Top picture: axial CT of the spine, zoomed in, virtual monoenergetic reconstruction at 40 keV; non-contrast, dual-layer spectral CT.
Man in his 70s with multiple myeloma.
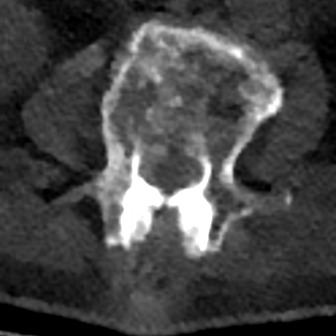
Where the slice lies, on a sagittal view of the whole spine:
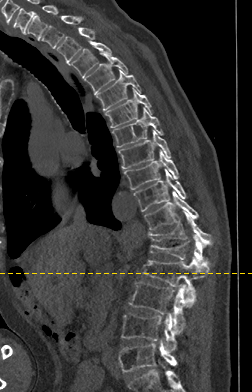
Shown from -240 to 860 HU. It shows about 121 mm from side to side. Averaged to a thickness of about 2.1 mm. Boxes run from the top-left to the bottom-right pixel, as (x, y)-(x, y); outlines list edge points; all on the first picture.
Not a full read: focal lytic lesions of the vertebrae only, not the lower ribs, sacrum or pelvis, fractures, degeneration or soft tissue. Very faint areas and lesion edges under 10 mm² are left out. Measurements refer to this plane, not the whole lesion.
Levels in the slice: L1 and L2.
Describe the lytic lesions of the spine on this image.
Focal lytic lesion, 2.2 x 1.2 cm, outline (147, 83) (153, 84) (156, 99) (149, 106) (144, 102) (136, 116) (130, 113) (130, 106) (124, 107) (121, 111) (125, 118) (123, 135) (119, 135) (119, 127) (111, 119) (111, 113) (122, 96) (122, 89) (125, 88) (129, 91) (133, 89) (144, 90). 3.5 x 1.3 cm focal lytic lesion, seen as 3 separate areas, of which the first was measured, outline (241, 70) (247, 74) (246, 78) (242, 79) (235, 89) (226, 87) (221, 92) (223, 101) (238, 104) (243, 113) (236, 122) (227, 124) (227, 127) (234, 132) (235, 139) (227, 154) (218, 163) (209, 152) (209, 140) (204, 134) (214, 124) (224, 121) (209, 113) (210, 97) (216, 95) (217, 86) (224, 77) (228, 77) (231, 72), outline (188, 50) (201, 50) (205, 62) (212, 66) (219, 66) (221, 70) (206, 73) (201, 68) (198, 57) (191, 62) (183, 60) (181, 55) and (180, 85)-(199, 98).
In all, two focal lytic lesions on this image. Largest: 3.5 x 1.3 cm.